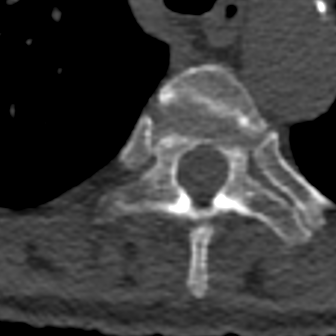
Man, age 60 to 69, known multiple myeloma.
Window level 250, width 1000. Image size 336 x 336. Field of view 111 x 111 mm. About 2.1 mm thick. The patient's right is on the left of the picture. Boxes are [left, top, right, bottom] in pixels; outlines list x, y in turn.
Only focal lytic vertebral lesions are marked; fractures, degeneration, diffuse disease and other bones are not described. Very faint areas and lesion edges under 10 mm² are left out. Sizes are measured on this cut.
Axial CT of the spine, zoomed in, conventional reconstruction; unenhanced low-dose dual-energy scan.
Thoracic spine.
The slice cuts parts of T4 and T5.
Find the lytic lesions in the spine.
No focal lytic lesion is marked on this image.